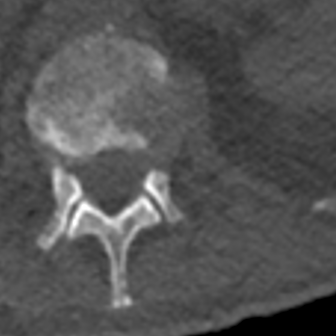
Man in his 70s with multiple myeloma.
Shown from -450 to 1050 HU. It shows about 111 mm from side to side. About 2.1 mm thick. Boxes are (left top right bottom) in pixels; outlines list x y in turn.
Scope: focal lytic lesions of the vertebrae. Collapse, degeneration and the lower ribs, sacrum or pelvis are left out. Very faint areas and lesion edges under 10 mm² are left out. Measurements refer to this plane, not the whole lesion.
Axial CT slice, enlarged on the vertebra, standard (polyenergetic) image; unenhanced low-dose dual-energy scan.
The slice lies in the lumbar spine.
The slice cuts parts of L1 and L2.
Vertebra: (28 30 181 248).
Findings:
No focal lytic lesion is marked on this image.